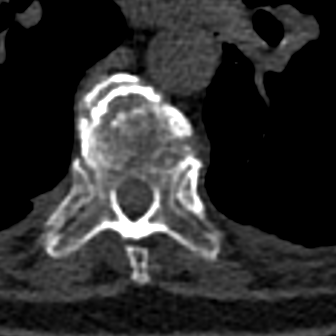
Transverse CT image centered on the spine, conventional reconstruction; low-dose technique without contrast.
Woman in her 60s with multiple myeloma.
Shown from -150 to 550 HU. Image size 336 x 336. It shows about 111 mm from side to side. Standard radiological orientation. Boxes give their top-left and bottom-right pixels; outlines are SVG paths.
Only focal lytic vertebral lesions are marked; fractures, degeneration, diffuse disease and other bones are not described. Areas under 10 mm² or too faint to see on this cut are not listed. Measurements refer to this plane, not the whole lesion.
Thoracic spine.
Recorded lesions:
Focal lytic lesion, 14 x 7 mm, outline M152 130L155 131L152 149L138 163L130 165L129 161L136 154V148L129 144Z.
In all, one focal lytic lesion on this image.